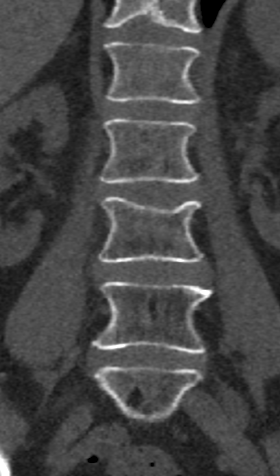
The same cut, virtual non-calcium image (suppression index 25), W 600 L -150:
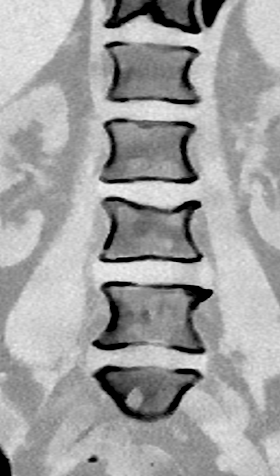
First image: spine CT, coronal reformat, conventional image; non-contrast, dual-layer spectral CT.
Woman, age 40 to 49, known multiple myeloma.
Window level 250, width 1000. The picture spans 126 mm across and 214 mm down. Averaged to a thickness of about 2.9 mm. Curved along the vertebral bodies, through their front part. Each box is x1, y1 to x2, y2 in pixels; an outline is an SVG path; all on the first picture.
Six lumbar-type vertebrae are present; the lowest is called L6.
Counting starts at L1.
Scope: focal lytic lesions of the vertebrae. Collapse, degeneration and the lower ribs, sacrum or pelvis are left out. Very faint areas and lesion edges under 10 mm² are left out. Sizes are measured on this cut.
Levels shown: L1 to L6.
Spine lesions on this image:
| Label | Size on this cut | Position |
|---|---|---|
| focal lytic lesion | 10 by 3 mm | x1=149 y1=295 x2=156 y2=317 |
| focal lytic lesion | 9 by 6 mm | x1=127 y1=387 x2=141 y2=407 |